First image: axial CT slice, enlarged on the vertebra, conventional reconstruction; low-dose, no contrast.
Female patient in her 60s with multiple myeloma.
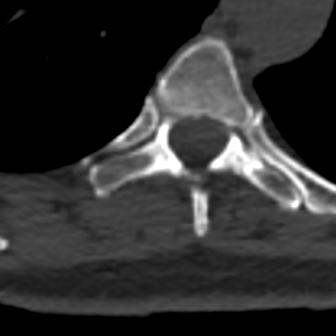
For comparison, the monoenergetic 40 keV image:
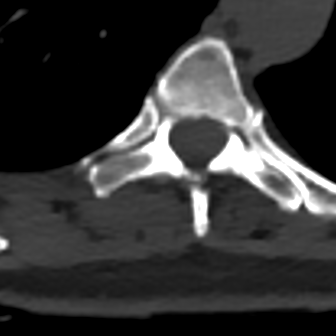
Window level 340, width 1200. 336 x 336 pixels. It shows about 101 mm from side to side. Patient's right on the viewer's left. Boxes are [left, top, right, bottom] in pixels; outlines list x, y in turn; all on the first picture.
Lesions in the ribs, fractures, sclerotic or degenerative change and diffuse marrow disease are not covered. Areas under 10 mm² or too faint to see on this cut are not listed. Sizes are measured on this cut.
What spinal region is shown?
Region: thoracic spine.
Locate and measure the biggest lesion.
No lytic lesion is recorded on this cut.